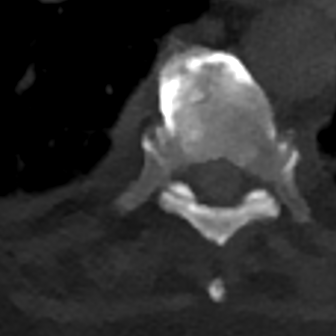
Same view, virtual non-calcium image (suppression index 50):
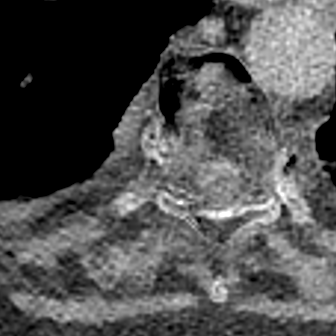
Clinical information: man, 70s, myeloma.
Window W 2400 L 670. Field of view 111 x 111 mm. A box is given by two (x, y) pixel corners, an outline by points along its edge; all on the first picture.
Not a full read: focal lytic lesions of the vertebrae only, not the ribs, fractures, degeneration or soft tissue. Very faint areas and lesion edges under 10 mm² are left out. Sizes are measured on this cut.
Top picture: axial CT of the spine, zoomed in, monoenergetic 40 keV image; low-dose, no contrast.
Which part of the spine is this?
Region: thoracic spine.
Levels in the slice: T7 and T8.
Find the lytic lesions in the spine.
No focal lytic lesion is marked on this image.